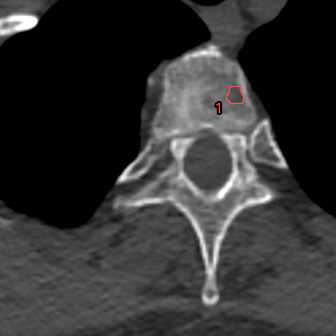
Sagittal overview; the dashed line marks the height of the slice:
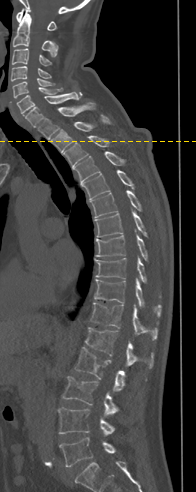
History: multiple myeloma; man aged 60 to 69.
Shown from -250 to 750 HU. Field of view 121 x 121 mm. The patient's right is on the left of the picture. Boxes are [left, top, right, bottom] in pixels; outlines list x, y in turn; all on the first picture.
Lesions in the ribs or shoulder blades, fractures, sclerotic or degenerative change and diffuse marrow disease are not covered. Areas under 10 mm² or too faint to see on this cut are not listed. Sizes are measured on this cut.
First image: axial CT of the spine, zoomed in, conventional reconstruction; non-contrast, dual-layer spectral CT.
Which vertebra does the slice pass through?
Levels in the slice: T2 and T3.
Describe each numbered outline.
1. 7 x 6 mm focal osteolytic lesion, at [227, 87, 242, 102].